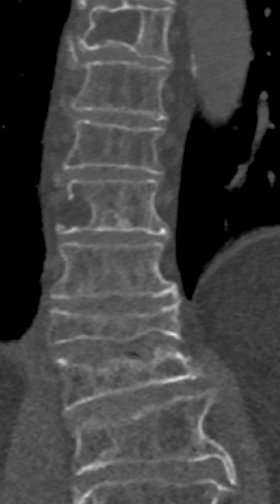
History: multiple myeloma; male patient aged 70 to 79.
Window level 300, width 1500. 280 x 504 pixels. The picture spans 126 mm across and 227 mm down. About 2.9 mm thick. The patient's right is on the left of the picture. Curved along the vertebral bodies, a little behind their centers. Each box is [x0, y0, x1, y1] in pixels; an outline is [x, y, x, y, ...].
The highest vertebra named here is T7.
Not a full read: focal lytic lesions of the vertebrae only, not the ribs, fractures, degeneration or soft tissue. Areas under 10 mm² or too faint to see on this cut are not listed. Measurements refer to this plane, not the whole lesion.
Coronal reconstruction of a spine CT, conventional image; low-dose, no contrast.
The image shows T7 to L3.
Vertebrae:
T7: [79, 5, 172, 61]
T8: [72, 61, 169, 119]
T9: [63, 120, 162, 173]
T10: [56, 179, 167, 234]
T11: [50, 242, 177, 298]
T12: [46, 301, 180, 344]
L1: [57, 348, 199, 410]
L2: [74, 391, 232, 474]
L3: [74, 479, 227, 503]
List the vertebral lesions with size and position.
[{"label": "osteolytic lesion", "size": "27 x 15 mm", "location": "seen as 2 separate areas, of which the first was measured, outline [119, 11, 140, 12, 138, 32, 133, 42, 128, 43, 113, 38, 104, 39, 102, 43, 87, 40, 87, 36, 96, 26, 95, 15] and [157, 16, 162, 33]"},
{"label": "osteolytic lesion", "size": "6 x 5 mm", "location": "[111, 77, 121, 89]"},
{"label": "osteolytic lesion", "size": "14 x 7 mm", "location": "[129, 75, 143, 105]"},
{"label": "osteolytic lesion", "size": "10 x 6 mm", "location": "[89, 134, 103, 154]"},
{"label": "osteolytic lesion", "size": "14 x 8 mm", "location": "[129, 134, 145, 163]"},
{"label": "osteolytic lesion", "size": "21 x 13 mm", "location": "[62, 184, 91, 227]"},
{"label": "osteolytic lesion", "size": "8 x 5 mm", "location": "seen as 2 separate areas, of which the first was measured, [131, 209, 143, 225] and [131, 194, 139, 206]"},
{"label": "osteolytic lesion", "size": "7 x 6 mm", "location": "[53, 322, 65, 337]"},
{"label": "osteolytic lesion", "size": "6 x 4 mm", "location": "[80, 325, 93, 334]"},
{"label": "osteolytic lesion", "size": "8 x 5 mm", "location": "[110, 370, 125, 382]"},
{"label": "osteolytic lesion", "size": "5 x 3 mm", "location": "[140, 372, 149, 379]"},
{"label": "osteolytic lesion", "size": "13 x 7 mm", "location": "[155, 360, 184, 374]"},
{"label": "osteolytic lesion", "size": "13 x 10 mm", "location": "outline [84, 434, 86, 434, 94, 443, 97, 443, 100, 439, 105, 439, 106, 441, 104, 447, 91, 461, 83, 442]"},
{"label": "osteolytic lesion", "size": "24 x 14 mm", "location": "[159, 402, 190, 453]"},
{"label": "osteolytic lesion", "size": "partly visible", "location": "[142, 486, 209, 503]"}]